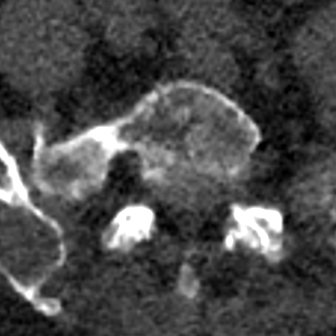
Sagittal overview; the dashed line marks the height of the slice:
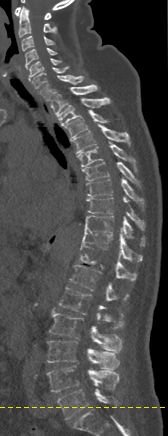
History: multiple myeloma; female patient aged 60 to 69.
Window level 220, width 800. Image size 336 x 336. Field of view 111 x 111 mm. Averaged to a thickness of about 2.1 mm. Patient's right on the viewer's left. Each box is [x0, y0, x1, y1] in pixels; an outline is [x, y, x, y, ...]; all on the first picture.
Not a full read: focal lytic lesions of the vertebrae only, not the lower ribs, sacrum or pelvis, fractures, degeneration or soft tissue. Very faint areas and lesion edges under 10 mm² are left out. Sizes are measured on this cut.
Top picture: spine CT, axial close-up, standard (polyenergetic) image; low-dose technique without contrast.
This is L5.
Vertebra: [34, 82, 261, 297].
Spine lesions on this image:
| Finding | Size | Location |
|---|---|---|
| lytic lesion | 23 x 12 mm | outline [156, 109, 166, 110, 174, 123, 186, 124, 189, 127, 184, 133, 182, 149, 177, 149, 170, 140, 159, 143, 146, 134, 138, 140, 134, 139, 130, 132, 126, 132, 124, 136, 121, 135, 120, 130, 126, 124, 146, 122] |
| lytic lesion | 13 x 5 mm | outline [215, 118, 225, 125, 227, 132, 238, 132, 245, 142, 239, 146, 230, 143, 226, 136, 215, 128] |